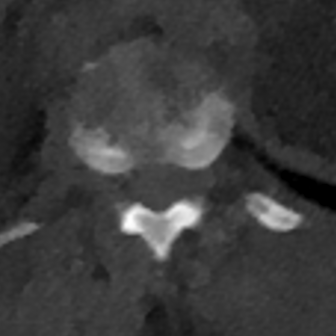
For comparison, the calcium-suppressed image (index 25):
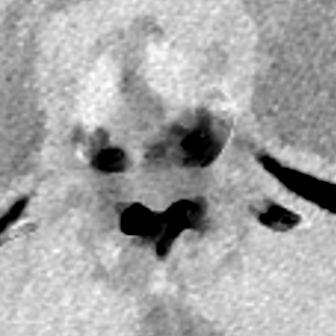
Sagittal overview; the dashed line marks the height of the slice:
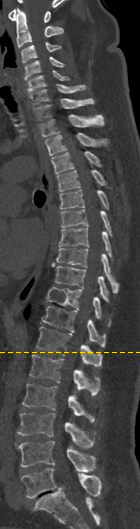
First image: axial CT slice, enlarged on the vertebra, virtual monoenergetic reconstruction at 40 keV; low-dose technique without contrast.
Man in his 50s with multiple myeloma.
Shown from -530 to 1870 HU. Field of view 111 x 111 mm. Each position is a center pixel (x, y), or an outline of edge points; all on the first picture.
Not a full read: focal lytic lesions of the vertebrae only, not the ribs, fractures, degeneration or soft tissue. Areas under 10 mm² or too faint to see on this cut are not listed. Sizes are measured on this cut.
This is T12.
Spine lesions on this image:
No lytic lesion was outlined on this cut.